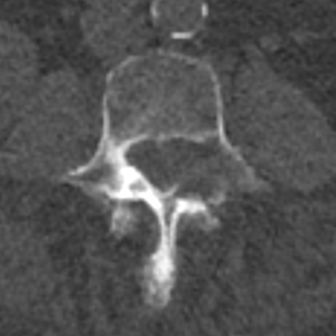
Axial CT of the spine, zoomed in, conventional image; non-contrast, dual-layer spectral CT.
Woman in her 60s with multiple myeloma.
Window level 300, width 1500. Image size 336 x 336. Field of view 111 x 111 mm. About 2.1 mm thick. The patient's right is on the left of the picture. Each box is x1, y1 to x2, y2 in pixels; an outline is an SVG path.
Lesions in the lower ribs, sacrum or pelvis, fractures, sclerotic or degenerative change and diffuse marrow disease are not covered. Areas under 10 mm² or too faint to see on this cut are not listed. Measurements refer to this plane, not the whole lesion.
Lumbar spine.
The slice cuts parts of L3 and L4.
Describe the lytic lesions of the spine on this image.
| Label | Size on this cut | Position |
|---|---|---|
| lytic lesion | 0.8 x 0.6 cm | x1=198 y1=105 x2=216 y2=126 |